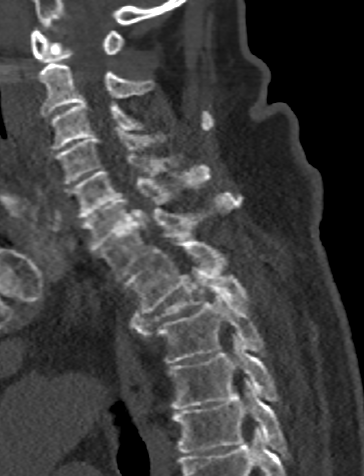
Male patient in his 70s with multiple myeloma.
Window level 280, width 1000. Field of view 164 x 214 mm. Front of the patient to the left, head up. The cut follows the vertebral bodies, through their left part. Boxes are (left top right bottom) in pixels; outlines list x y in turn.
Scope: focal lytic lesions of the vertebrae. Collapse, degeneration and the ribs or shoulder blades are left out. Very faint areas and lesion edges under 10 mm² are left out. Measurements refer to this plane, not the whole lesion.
Spine CT, sagittal reformat, conventional image; unenhanced low-dose dual-energy scan.
The image shows C1 to T6.
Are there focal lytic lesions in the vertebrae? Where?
[{"label": "osteolytic lesion", "size": "8 x 4 mm", "location": "(188 381 197 396)"}]